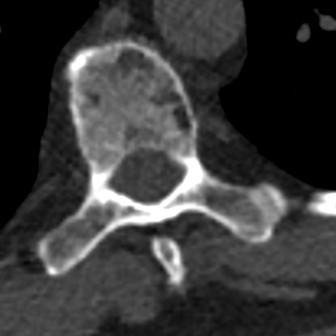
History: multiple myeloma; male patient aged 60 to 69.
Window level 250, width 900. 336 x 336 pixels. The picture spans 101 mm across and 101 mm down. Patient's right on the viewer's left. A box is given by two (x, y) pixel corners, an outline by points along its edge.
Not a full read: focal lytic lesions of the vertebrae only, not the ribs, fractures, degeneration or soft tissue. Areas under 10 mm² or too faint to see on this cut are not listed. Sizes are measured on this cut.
Axial CT of the spine, zoomed in, standard (polyenergetic) image; low-dose, no contrast.
The slice lies in the thoracic spine.
Vertebra: (40, 40)-(273, 273).
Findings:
11 mm osteolytic lesion, outline (129, 50) (141, 53) (153, 66) (133, 68) (122, 74) (118, 67) (118, 58). 8 mm osteolytic lesion, in 2 parts (size of the first), (174, 108)-(189, 130) and (151, 90)-(179, 104).
Total: two osteolytic lesions. The largest measures 11 mm.